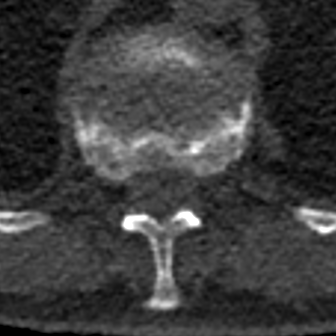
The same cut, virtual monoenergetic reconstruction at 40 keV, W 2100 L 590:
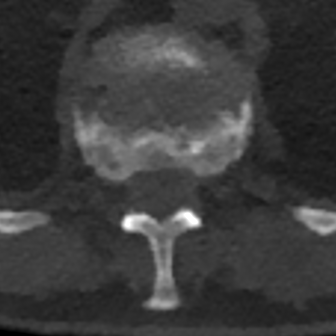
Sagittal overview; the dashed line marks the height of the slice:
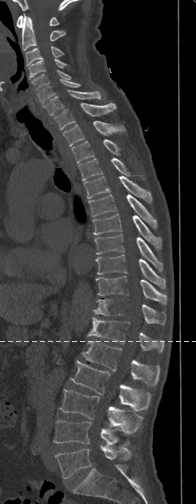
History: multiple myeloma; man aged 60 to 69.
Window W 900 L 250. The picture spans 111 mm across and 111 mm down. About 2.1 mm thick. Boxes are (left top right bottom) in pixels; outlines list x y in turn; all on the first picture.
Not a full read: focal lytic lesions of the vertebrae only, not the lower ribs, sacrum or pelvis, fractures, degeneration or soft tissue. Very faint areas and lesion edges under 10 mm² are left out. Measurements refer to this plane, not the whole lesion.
First image: axial CT of the spine, zoomed in, conventional reconstruction; low-dose technique without contrast.
Level: T12.
Lesions:
No focal lytic lesion is marked on this image.